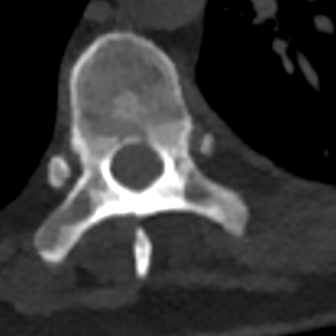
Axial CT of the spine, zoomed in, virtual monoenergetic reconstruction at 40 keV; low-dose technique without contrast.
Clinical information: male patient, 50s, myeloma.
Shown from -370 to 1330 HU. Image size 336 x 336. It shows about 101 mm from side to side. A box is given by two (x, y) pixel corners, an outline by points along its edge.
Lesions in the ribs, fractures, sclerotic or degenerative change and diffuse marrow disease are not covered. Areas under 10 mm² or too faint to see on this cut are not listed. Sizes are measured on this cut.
Thoracic spine.
The vertebra's cross-section is at (35, 32)-(245, 261).
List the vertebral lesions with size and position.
| Finding | Size | Location |
|---|---|---|
| focal osteolytic lesion | 7 mm | (71, 198)-(89, 218) |
| focal osteolytic lesion | 5 mm | (188, 187)-(205, 199) |